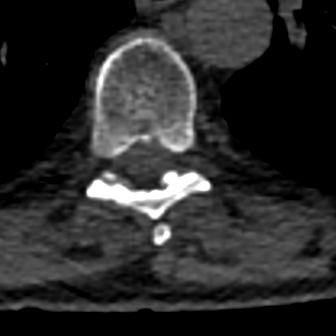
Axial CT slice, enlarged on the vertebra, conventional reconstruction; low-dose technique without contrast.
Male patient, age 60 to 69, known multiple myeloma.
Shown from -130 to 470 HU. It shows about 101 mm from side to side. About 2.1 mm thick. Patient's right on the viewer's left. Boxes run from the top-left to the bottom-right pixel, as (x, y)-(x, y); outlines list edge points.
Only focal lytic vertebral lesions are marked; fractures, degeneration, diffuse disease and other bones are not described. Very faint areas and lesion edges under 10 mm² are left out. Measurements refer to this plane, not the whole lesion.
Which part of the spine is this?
Thoracic spine.
Vertebra: (87, 35)-(208, 218).
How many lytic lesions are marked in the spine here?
One focal lytic lesion.
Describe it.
Focal lytic lesion, 5 x 3 mm, at (145, 50)-(162, 60).